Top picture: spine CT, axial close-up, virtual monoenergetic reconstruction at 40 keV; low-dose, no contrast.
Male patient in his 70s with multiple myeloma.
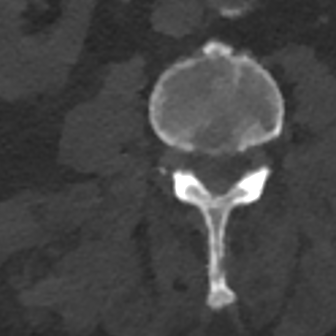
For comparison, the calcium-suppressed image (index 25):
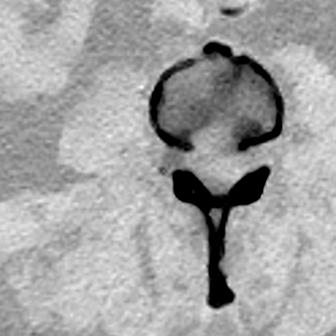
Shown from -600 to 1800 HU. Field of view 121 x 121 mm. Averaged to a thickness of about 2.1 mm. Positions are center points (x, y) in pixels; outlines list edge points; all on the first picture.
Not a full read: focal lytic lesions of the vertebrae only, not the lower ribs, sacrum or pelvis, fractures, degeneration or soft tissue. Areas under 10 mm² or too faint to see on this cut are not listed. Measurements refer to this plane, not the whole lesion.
Region: lumbar spine.
This is L3.
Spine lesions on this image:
No lytic lesion was outlined on this cut.